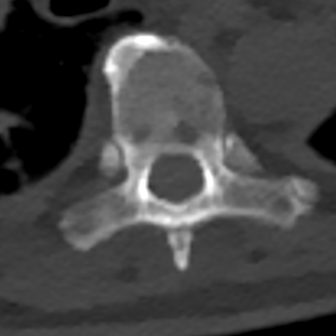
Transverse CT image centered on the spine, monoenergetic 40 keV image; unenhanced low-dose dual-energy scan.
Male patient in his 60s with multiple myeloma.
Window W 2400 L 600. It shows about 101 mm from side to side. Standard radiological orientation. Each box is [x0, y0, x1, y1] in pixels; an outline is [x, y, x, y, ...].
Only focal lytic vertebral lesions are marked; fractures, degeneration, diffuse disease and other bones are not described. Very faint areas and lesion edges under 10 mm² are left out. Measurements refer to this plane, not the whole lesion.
The slice lies in the thoracic spine.
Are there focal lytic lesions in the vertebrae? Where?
[{"label": "lytic lesion", "size": "5 x 4 mm", "location": "[135, 127, 149, 139]"},
{"label": "lytic lesion", "size": "8 x 6 mm", "location": "[174, 122, 198, 142]"},
{"label": "lytic lesion", "size": "6 x 5 mm", "location": "[197, 72, 215, 87]"}]